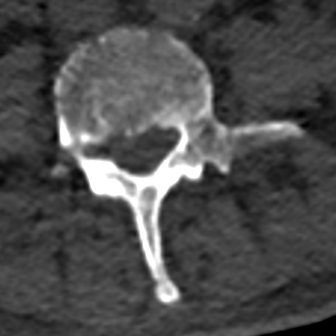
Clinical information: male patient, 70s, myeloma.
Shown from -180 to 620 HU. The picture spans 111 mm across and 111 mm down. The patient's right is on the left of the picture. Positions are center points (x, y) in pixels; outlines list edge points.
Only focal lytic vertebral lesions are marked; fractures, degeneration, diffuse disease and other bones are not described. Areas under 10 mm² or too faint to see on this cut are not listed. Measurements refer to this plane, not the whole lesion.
Transverse CT image centered on the spine, conventional reconstruction; unenhanced low-dose dual-energy scan.
Lumbar spine.
This is L4.
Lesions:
- 14 x 7 mm osteolytic lesion, outline (85, 59) (97, 63) (98, 75) (86, 81) (79, 101) (77, 95) (69, 95) (69, 84) (78, 80) (75, 72) (81, 68) (81, 63).